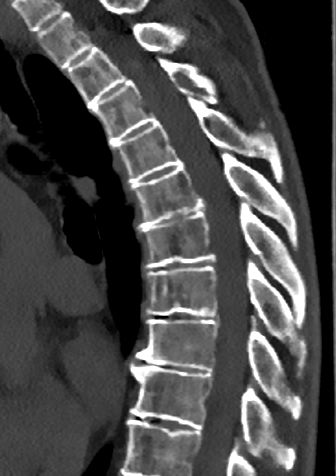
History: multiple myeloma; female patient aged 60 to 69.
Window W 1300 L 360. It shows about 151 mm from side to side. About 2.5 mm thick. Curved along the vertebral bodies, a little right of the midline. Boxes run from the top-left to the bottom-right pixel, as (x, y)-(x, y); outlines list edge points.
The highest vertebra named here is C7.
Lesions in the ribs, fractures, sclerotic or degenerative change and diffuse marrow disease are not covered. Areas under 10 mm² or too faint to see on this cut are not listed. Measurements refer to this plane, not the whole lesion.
Sagittal reconstruction of a spine CT, monoenergetic 40 keV image; unenhanced low-dose dual-energy scan.
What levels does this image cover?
Levels shown: C7 to T10.
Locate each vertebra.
C7: (12, 0)-(60, 31); T1: (38, 0)-(148, 67); T2: (67, 23)-(180, 107); T3: (92, 59)-(216, 142); T4: (115, 95)-(282, 183); T5: (133, 154)-(296, 241); T6: (144, 204)-(303, 324); T7: (149, 262)-(305, 355); T8: (137, 320)-(300, 418); T9: (131, 366)-(294, 469); T10: (120, 420)-(255, 475)
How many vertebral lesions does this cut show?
Nine osteolytic lesions.
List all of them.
Osteolytic lesion, 4 by 4 mm, at (82, 67)-(90, 75).
Osteolytic lesion, 7 by 4 mm, at (98, 58)-(108, 70).
Osteolytic lesion, 16 by 6 mm, at (175, 73)-(206, 93).
Osteolytic lesion, 12 by 4 mm, at (127, 145)-(139, 169).
Osteolytic lesion, 6 by 4 mm, at (165, 202)-(175, 210).
Osteolytic lesion, 6 by 3 mm, at (179, 173)-(185, 186).
Osteolytic lesion, 13 by 7 mm, at (166, 227)-(184, 254).
Osteolytic lesion, 6 by 5 mm, at (168, 281)-(180, 292).
Osteolytic lesion, 13 by 5 mm, at (141, 434)-(152, 462).